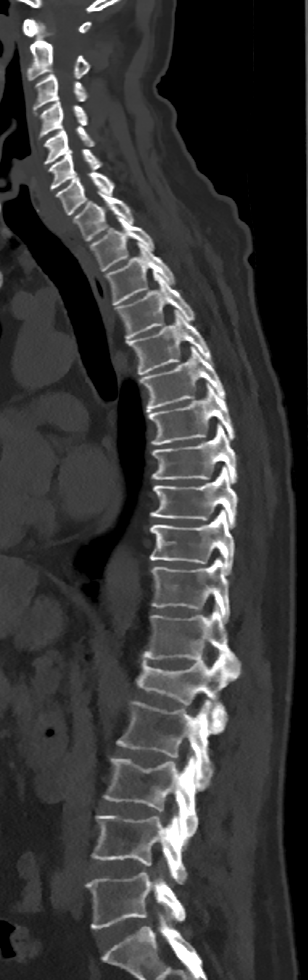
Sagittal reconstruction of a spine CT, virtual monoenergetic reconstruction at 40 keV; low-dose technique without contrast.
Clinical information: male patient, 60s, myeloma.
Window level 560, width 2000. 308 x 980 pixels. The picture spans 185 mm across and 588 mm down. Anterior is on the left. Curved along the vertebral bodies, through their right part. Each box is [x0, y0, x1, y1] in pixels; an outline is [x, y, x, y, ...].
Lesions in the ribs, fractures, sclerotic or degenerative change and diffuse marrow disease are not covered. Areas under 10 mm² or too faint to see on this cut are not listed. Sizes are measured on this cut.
Vertebrae in view: C1 to L5.
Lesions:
[{"label": "lytic lesion", "size": "0.6 x 0.4 cm", "location": "[66, 200, 73, 209]"},
{"label": "lytic lesion", "size": "1.1 x 0.4 cm", "location": "[184, 411, 191, 428]"},
{"label": "lytic lesion", "size": "1.8 x 1.0 cm", "location": "[153, 718, 182, 735]"},
{"label": "lytic lesion", "size": "1.1 x 0.9 cm", "location": "[140, 775, 156, 790]"}]